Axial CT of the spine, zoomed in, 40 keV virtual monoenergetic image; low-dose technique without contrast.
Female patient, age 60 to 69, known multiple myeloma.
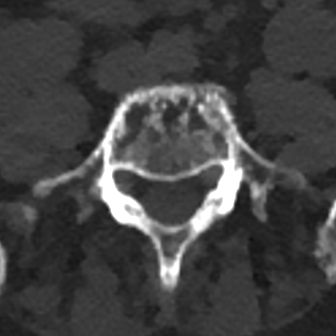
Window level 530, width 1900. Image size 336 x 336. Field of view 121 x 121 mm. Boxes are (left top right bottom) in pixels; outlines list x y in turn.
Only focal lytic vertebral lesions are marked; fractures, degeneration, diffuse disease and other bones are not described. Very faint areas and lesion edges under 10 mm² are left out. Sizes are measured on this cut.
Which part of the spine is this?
Region: lumbar spine.
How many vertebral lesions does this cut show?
Three osteolytic lesions.
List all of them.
18 x 13 mm osteolytic lesion, in 3 parts (size of the first), outline (182 98 197 111 206 123 207 128 189 131 190 114 186 110 177 118 176 124 171 127 171 131 175 135 171 137 166 133 163 124 163 112 168 106 167 101 177 105), outline (135 105 147 105 149 113 141 119 142 126 134 140 124 147 118 147 117 142 131 129 125 121 125 115) and (147 128 160 142).
15 x 8 mm osteolytic lesion, at (147 150 187 172).
6 x 4 mm osteolytic lesion, at (212 132 224 147).